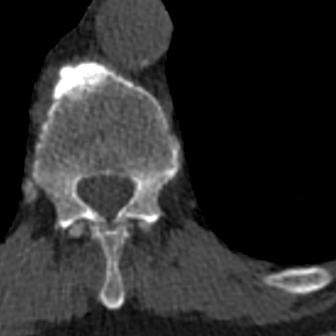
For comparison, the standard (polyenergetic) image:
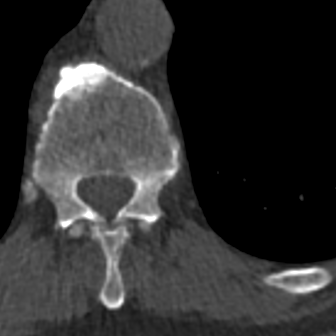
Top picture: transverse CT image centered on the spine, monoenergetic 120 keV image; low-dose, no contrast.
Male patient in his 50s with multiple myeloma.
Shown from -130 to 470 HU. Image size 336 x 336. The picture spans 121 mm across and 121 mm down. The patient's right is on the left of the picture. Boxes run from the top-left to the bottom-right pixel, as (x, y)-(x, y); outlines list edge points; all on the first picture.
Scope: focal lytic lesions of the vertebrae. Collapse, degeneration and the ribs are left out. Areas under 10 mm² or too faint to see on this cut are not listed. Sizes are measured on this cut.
Region: thoracic spine.
The vertebra's cross-section is at (33, 62)-(179, 228).
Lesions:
No focal lytic lesion is marked on this image.